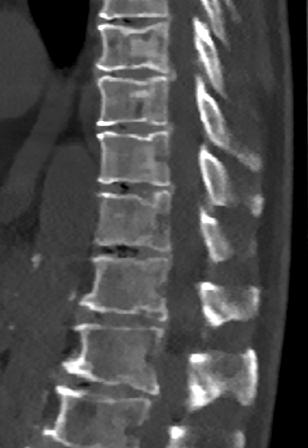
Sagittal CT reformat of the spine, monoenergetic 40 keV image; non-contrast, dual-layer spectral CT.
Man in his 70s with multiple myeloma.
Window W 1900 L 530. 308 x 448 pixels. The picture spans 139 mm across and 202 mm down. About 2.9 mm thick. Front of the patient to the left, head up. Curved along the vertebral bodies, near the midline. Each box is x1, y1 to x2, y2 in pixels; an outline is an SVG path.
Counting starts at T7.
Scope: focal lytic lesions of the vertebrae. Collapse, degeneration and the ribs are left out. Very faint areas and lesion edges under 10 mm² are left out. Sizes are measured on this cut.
The image shows T7 to L2.
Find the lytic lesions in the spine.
[{"label": "osteolytic lesion", "size": "6 mm", "location": "x1=108 y1=38 x2=117 y2=49"},
{"label": "osteolytic lesion", "size": "5 mm", "location": "x1=142 y1=33 x2=151 y2=40"},
{"label": "osteolytic lesion", "size": "8 mm", "location": "x1=135 y1=102 x2=143 y2=117"},
{"label": "osteolytic lesion", "size": "13 mm", "location": "x1=71 y1=401 x2=95 y2=428"}]